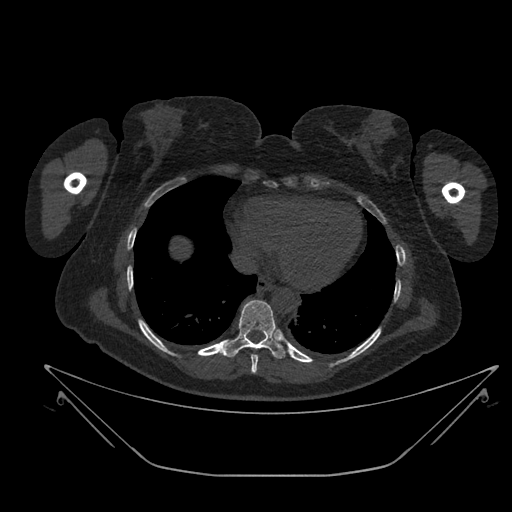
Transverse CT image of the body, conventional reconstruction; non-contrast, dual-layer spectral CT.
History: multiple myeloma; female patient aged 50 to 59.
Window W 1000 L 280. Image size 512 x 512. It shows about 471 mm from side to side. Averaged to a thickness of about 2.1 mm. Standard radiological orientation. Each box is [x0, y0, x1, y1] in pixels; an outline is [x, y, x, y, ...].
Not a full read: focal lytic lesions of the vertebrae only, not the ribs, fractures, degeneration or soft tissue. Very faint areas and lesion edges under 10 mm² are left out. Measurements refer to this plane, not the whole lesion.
Region: thoracic spine.
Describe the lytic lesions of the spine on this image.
No lytic lesion was outlined on this cut.